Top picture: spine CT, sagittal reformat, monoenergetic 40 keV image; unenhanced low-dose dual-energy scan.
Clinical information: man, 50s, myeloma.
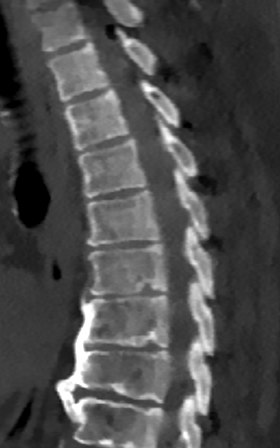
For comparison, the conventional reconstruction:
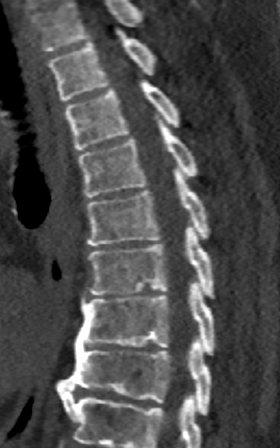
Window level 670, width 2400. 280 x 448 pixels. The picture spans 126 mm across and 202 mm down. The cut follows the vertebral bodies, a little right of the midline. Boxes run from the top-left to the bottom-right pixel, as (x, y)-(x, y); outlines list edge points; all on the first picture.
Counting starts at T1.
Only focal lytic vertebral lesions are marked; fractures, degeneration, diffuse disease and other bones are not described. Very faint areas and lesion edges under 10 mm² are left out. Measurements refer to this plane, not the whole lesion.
Levels shown: T1 to T9.
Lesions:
[{"label": "osteolytic lesion", "size": "9 x 3 mm", "location": "(99, 224)-(116, 238)"},
{"label": "osteolytic lesion", "size": "9 x 3 mm", "location": "(120, 354)-(139, 361)"},
{"label": "osteolytic lesion", "size": "6 x 3 mm", "location": "(131, 370)-(141, 379)"},
{"label": "osteolytic lesion", "size": "8 x 5 mm", "location": "(99, 413)-(113, 425)"}]